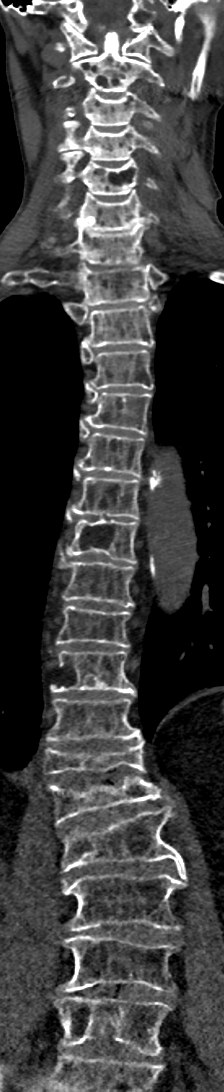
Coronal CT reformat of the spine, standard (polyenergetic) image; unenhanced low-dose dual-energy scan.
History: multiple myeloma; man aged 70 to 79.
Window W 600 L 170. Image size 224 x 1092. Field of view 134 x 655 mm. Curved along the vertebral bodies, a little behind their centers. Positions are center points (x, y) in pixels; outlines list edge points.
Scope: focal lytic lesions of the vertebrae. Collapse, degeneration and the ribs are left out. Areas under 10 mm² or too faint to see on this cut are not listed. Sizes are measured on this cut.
Vertebrae in view: C1 to L5.
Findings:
- 9 by 6 mm focal lytic lesion, in 3 parts (size of the first), center (102, 81), center (117, 79) and center (88, 66); attenuation near -10 HU.
- 7 by 4 mm focal lytic lesion, at center (128, 100).
- 5 by 4 mm focal lytic lesion, at center (128, 135).
- 17 by 10 mm focal lytic lesion, at center (121, 176); attenuation near -30 HU.
- 13 by 6 mm focal lytic lesion, at center (90, 239); attenuation near 60 HU.
- 9 by 4 mm focal lytic lesion, in 2 parts (size of the first), center (119, 280) and center (104, 283).
- 7 by 3 mm focal lytic lesion, at center (119, 327).
- 7 by 5 mm focal lytic lesion, at center (145, 335).
- 5 by 3 mm focal lytic lesion, at center (108, 374).
- 20 by 9 mm focal lytic lesion, at center (141, 370); attenuation near 10 HU.
- 8 by 7 mm focal lytic lesion, in 2 parts (size of the first), center (105, 417) and center (119, 403).
- 4 by 3 mm focal lytic lesion, at center (87, 462).
- 15 by 5 mm focal lytic lesion, in 2 parts (size of the first), center (131, 456) and center (115, 445); attenuation near -10 HU.
- 18 by 10 mm focal lytic lesion, in 3 parts (size of the first), center (109, 496), center (91, 495) and center (126, 501); attenuation near -20 HU.
- 26 by 15 mm focal lytic lesion, outline (113, 524) (115, 525) (115, 537) (113, 540) (120, 543) (119, 547) (115, 547) (115, 543) (111, 542) (107, 548) (90, 547) (82, 550) (77, 544) (80, 539) (80, 534) (86, 526); attenuation near -40 HU.
- 8 by 4 mm focal lytic lesion, at center (110, 586).
- 16 by 12 mm focal lytic lesion, at center (103, 628); attenuation near -20 HU.
- 20 by 12 mm focal lytic lesion, at center (65, 671); attenuation near -40 HU.
- 17 by 8 mm focal lytic lesion, at center (108, 670); attenuation near -20 HU.
- 8 by 4 mm focal lytic lesion, at center (105, 726).
- 7 by 5 mm focal lytic lesion, at center (120, 709).
- 8 by 6 mm focal lytic lesion, at center (51, 763).
- 7 by 4 mm focal lytic lesion, at center (73, 763).
- 11 by 7 mm focal lytic lesion, at center (135, 790); attenuation near 0 HU.
- 10 by 8 mm focal lytic lesion, at center (80, 850); attenuation near -10 HU.
- 24 by 15 mm focal lytic lesion, at center (139, 836); attenuation near -20 HU.
- 50 by 23 mm focal lytic lesion, outline (157, 880) (160, 881) (159, 885) (164, 890) (164, 894) (152, 909) (153, 911) (142, 911) (139, 916) (87, 917) (86, 911) (94, 913) (97, 910) (85, 897) (101, 893) (106, 886) (114, 888) (115, 881) (141, 882) (144, 885); attenuation near -10 HU.
- 20 by 14 mm focal lytic lesion, at center (94, 962); attenuation near -20 HU.
- 11 by 8 mm focal lytic lesion, at center (155, 955); attenuation near -60 HU.
- 19 by 11 mm focal lytic lesion, at center (81, 1021); attenuation near -50 HU.
- 13 by 10 mm focal lytic lesion, at center (144, 1016); attenuation near -30 HU.